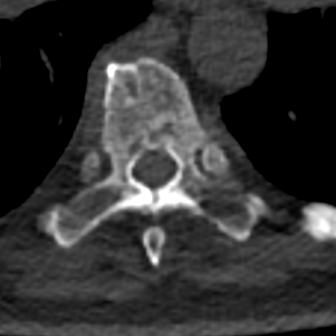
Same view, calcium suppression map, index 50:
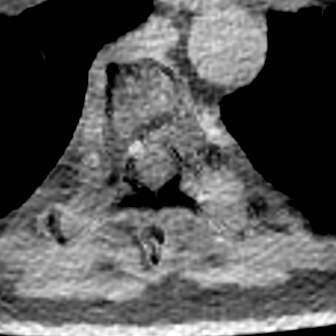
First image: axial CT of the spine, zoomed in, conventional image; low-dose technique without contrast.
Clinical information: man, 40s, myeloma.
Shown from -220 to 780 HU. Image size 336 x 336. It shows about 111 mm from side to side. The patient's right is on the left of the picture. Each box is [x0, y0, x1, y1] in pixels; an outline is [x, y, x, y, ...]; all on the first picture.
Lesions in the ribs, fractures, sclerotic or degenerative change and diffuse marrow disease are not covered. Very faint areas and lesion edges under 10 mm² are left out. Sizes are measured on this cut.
Thoracic spine.
The slice cuts parts of T7 and T8.
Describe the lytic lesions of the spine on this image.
Lytic lesion, 6 x 3 mm, at [126, 80, 137, 95]. 5 x 3 mm lytic lesion, at [129, 141, 140, 154]. 9 x 5 mm lytic lesion, at [150, 123, 175, 140].
Summary: three lytic lesions. The largest measures 9 x 5 mm.